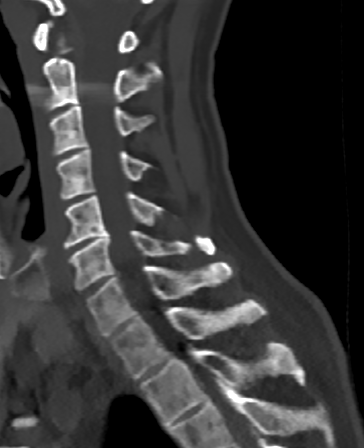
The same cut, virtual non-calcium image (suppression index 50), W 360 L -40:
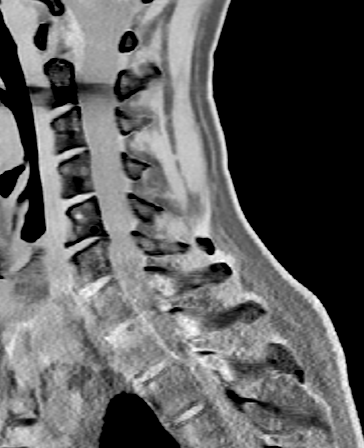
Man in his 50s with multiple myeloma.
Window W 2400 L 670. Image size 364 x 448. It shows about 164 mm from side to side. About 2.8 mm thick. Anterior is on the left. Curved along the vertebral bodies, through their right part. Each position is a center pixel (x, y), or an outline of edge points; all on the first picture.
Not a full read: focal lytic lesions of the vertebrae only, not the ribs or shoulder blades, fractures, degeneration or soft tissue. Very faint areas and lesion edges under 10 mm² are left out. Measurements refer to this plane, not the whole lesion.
Top picture: sagittal reconstruction of a spine CT, virtual monoenergetic reconstruction at 40 keV; unenhanced low-dose dual-energy scan.
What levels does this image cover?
Levels shown: C1 to T3.
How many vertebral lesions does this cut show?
One lytic lesion.
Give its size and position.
- 9 mm lytic lesion, at center (215, 362).